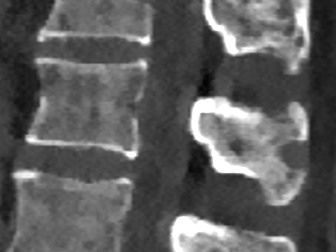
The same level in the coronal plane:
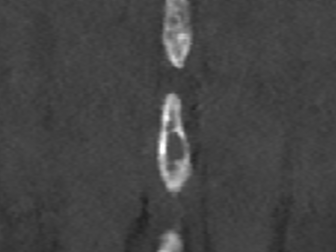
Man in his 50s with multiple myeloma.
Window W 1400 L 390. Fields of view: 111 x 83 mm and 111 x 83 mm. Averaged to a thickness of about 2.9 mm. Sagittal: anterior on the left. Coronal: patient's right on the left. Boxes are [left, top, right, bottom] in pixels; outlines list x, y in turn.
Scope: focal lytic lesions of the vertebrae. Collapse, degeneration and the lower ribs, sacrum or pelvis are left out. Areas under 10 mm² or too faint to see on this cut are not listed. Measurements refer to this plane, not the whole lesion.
Sagittal and coronal CT close-ups of one vertebra, virtual monoenergetic reconstruction at 40 keV; low-dose, no contrast.
The pictures show the lumbar spine.
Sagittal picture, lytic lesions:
[{"label": "focal osteolytic lesion", "size": "5 x 3 mm", "location": "[58, 13, 68, 28]"},
{"label": "focal osteolytic lesion", "size": "8 x 6 mm", "location": "[43, 66, 60, 87]"},
{"label": "focal osteolytic lesion", "size": "12 x 5 mm", "location": "outline [135, 75, 140, 76, 140, 83, 135, 86, 134, 99, 117, 104, 117, 98, 129, 88, 129, 77]"},
{"label": "focal osteolytic lesion", "size": "10 x 7 mm", "location": "[280, 144, 303, 168]"}]
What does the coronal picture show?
[{"label": "focal osteolytic lesion", "size": "8 x 5 mm", "location": "[169, 136, 183, 160]"}]
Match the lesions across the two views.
Sagittal [280, 144, 303, 168] matches coronal [169, 136, 183, 160]; AP 8 mm, transverse 5 mm, craniocaudal 8 mm.